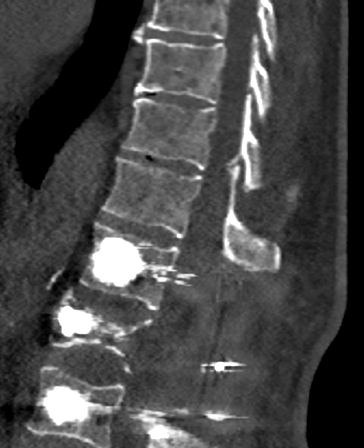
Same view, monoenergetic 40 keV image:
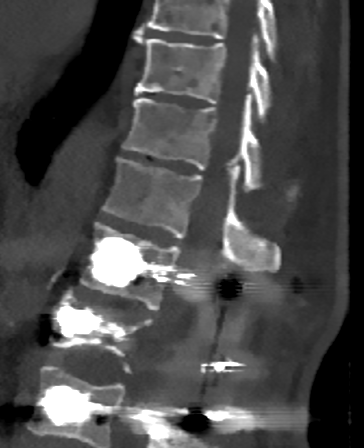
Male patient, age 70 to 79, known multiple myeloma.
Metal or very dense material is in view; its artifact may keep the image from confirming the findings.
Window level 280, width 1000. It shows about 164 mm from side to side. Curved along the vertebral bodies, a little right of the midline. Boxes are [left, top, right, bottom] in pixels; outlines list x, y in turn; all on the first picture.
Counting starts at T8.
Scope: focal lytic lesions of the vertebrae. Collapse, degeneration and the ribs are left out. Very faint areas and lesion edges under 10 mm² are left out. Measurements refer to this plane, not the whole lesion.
First image: sagittal reconstruction of a spine CT, standard (polyenergetic) image; low-dose technique without contrast.
Vertebrae in view: T8 to L2.
Findings:
4 mm focal lytic lesion, at [164, 12, 172, 21].